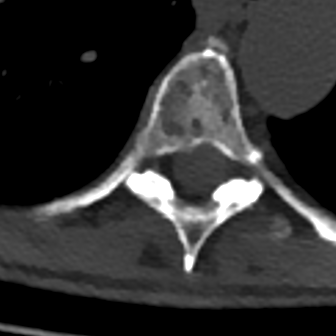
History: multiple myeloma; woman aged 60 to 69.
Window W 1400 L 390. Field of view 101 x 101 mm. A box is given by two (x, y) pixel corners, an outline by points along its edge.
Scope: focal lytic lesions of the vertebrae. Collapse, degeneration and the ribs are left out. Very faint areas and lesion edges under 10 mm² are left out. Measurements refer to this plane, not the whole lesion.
Axial CT of the spine, zoomed in, virtual monoenergetic reconstruction at 40 keV; unenhanced low-dose dual-energy scan.
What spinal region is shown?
Thoracic spine.
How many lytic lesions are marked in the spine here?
One lytic lesion.
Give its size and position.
- 6 mm lytic lesion, at (163, 122)-(180, 132).